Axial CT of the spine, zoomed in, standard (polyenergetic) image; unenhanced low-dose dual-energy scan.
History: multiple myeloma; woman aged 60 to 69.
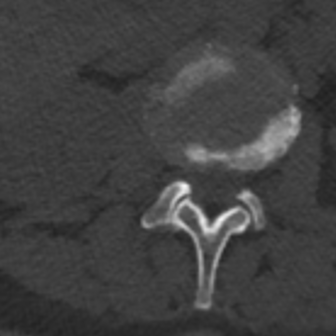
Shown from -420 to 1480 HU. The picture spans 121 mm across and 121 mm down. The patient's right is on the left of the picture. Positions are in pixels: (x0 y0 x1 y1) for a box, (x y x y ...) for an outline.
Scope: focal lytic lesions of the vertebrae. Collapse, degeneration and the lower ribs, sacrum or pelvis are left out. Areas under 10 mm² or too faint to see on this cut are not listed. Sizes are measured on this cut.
Lumbar spine.
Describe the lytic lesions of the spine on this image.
No lytic lesion is recorded on this cut.